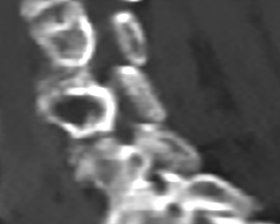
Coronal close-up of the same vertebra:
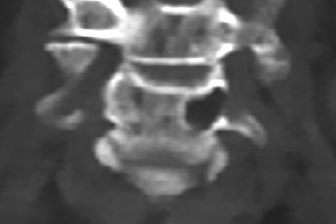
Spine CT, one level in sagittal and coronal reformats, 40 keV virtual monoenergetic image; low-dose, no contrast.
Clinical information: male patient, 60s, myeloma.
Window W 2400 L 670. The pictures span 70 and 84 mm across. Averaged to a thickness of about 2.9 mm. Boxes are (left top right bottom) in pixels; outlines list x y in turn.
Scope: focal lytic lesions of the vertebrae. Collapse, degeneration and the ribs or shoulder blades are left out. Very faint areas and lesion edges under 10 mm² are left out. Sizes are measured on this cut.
Region: cervical spine.
Centered on C5. Also in view: C3, C4, C6 and C7.
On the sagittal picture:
| Finding | Size | Location |
|---|---|---|
| focal lytic lesion | 1.2 x 0.7 cm | (52 95 100 124) |
| focal lytic lesion | 0.5 x 0.3 cm | (100 160 114 180) |
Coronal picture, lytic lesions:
| Label | Size on this cut | Position |
|---|---|---|
| focal lytic lesion | 0.9 x 0.6 cm | outline (170 26 174 26 176 32 166 34 164 54 150 54 147 47 153 44 151 32 157 29 167 31) |
| focal lytic lesion | 1.2 x 0.8 cm | (185 88 227 129) |
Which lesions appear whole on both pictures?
Sagittal (52 95 100 124) matches coronal (185 88 227 129); AP 12 mm, transverse 11 mm, craniocaudal 10 mm.